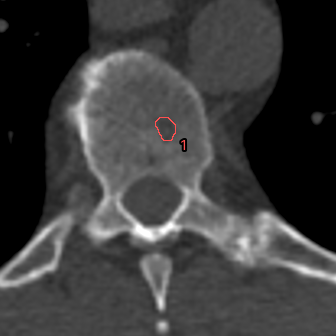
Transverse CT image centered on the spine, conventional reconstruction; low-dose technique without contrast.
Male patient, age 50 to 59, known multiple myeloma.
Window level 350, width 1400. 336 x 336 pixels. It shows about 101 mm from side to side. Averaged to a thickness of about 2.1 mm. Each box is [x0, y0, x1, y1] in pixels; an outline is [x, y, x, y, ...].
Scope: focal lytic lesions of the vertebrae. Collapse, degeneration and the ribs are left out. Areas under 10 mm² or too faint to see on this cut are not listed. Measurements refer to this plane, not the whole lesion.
The slice lies in the thoracic spine.
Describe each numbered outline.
1. 0.7 x 0.5 cm lytic lesion, at [156, 118, 174, 139].